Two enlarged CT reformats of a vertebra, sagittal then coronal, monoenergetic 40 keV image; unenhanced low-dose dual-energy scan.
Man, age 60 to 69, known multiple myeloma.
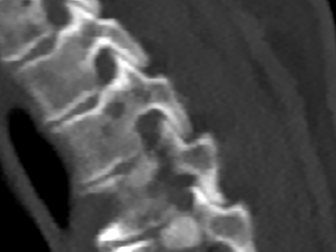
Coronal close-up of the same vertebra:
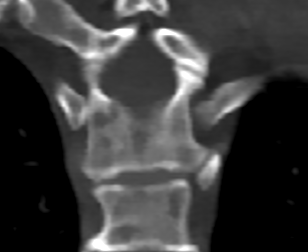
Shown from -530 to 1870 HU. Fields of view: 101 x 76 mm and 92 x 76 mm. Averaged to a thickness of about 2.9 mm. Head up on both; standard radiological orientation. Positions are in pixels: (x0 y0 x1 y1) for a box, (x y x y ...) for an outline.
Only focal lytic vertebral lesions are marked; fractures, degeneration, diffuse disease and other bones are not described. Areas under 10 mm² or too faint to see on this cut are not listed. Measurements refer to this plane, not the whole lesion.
The pictures show the thoracic spine.
The pictures are centered on T3. Also in view: T1, T2, T4 and T5.
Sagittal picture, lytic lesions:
Focal lytic lesion, 4 by 3 mm, at (3 34 13 48).
Focal lytic lesion, 6 by 5 mm, at (31 70 50 90).
Focal lytic lesion, 6 by 5 mm, at (105 103 124 118).
Focal lytic lesion, 5 by 3 mm, at (147 208 162 218).
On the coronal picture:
Focal lytic lesion, 9 by 5 mm, at (94 107 116 128).
Focal lytic lesion, 5 by 4 mm, at (117 226 132 240).
Focal lytic lesion, 8 by 4 mm, at (168 191 181 217).
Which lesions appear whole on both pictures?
The lesion at (105 103 124 118) (sagittal) is the one at (94 107 116 128) (coronal): 6 mm front to back, 7 mm side to side, 6 mm tall.